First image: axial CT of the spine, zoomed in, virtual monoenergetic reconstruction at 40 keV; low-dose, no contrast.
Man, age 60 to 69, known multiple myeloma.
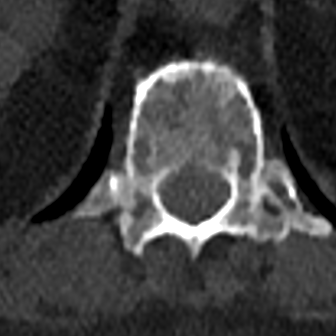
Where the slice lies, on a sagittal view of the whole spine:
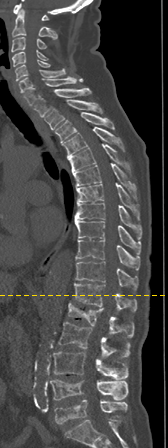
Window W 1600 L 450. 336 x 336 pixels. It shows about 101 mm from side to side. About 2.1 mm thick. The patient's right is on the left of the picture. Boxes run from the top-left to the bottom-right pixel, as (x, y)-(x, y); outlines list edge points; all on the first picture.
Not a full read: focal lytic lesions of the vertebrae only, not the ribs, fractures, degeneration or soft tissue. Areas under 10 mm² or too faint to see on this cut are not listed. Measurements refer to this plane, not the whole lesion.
This is T12.
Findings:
Lytic lesion, 12 by 6 mm, outline (255, 139) (256, 154) (250, 155) (253, 167) (249, 175) (244, 177) (238, 171) (241, 152) (235, 145) (242, 141) (245, 146) (252, 146).
In all, one lytic lesion on this image.